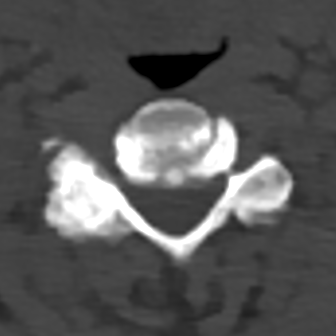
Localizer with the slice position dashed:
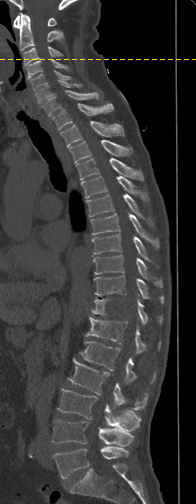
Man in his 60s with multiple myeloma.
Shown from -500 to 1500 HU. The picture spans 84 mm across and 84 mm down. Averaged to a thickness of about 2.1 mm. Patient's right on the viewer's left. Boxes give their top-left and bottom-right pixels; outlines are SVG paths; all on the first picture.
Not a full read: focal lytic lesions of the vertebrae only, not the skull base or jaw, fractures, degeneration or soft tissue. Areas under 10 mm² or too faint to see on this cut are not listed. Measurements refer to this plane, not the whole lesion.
First image: transverse CT image centered on the spine, 40 keV virtual monoenergetic image; unenhanced low-dose dual-energy scan.
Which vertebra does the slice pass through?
Levels in the slice: C3 and C4.
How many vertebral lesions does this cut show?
No lytic lesion is recorded on this cut.